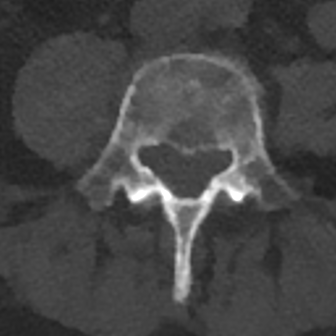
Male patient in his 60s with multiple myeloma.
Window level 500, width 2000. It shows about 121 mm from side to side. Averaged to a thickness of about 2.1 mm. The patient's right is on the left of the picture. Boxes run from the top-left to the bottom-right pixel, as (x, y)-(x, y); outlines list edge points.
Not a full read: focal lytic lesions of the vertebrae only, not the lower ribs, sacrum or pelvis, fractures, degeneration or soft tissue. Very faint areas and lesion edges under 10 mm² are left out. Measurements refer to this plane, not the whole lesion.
Spine CT, axial close-up, virtual monoenergetic reconstruction at 40 keV; non-contrast, dual-layer spectral CT.
Lumbar spine.
The vertebra's cross-section is at (78, 54)-(292, 299).
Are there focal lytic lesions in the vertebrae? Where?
18 mm osteolytic lesion, outline (190, 118) (200, 121) (197, 127) (200, 130) (212, 130) (211, 136) (215, 141) (183, 145) (167, 136) (173, 125) (186, 122).
Summary: one osteolytic lesion.